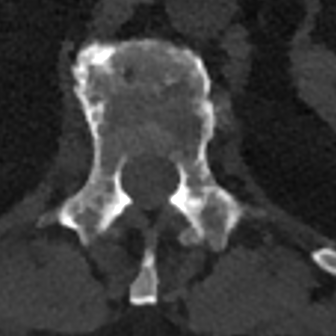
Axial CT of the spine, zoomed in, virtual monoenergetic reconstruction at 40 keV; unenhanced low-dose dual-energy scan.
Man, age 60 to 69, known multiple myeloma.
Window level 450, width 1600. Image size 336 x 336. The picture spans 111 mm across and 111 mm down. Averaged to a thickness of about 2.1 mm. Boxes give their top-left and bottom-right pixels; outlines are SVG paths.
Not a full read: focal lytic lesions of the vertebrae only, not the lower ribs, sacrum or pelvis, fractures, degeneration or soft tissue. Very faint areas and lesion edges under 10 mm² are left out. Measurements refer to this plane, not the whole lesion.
The slice lies in the thoracic and lumbar spine.
Levels in the slice: T12 and L1.
Vertebra: x1=51 y1=41 x2=247 y2=248.
Lesions:
Lytic lesion, 4.4 x 3.4 cm, outline M140 49L144 68L149 57L156 62V96L180 81L182 67L194 90L191 110L200 120L197 155L181 160L173 148L167 160L164 154L148 158L143 151L137 155L134 151L128 158L123 153L106 174L100 164L103 137L98 128L109 125L104 117L109 98L95 81L105 78L113 94L119 86L128 93L135 86L124 73Z.
In all, one lytic lesion on this image.